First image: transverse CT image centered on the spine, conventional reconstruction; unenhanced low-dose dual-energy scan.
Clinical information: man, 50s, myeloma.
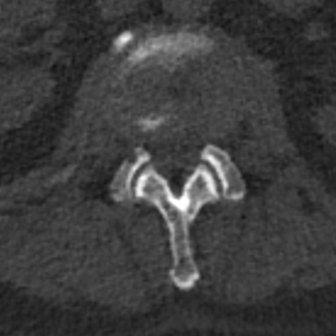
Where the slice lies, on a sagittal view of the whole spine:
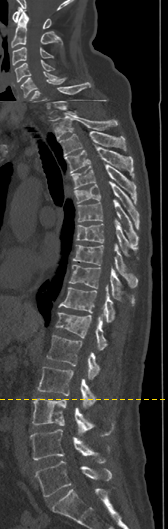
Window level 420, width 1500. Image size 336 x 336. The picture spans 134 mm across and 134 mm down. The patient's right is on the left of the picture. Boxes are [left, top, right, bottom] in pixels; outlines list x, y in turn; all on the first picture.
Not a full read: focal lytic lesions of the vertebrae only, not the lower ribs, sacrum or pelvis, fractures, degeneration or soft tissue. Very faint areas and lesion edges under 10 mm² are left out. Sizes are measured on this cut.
Levels in the slice: L2 and L3.
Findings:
No lytic lesion is recorded on this cut.